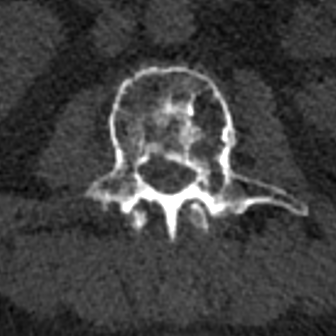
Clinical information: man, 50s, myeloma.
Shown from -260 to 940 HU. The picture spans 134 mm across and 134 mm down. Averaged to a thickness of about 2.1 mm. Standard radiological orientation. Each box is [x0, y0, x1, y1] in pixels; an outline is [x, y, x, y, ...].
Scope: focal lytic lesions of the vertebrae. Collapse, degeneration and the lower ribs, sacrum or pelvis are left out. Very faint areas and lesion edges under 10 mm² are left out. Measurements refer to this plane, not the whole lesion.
Axial CT slice, enlarged on the vertebra, standard (polyenergetic) image; non-contrast, dual-layer spectral CT.
Lumbar spine.
Recorded lesions:
7 x 5 mm focal lytic lesion, at [115, 121, 127, 137]. Focal lytic lesion, 40 x 13 mm, in 2 parts (size of the first), outline [206, 91, 210, 94, 210, 100, 216, 101, 221, 106, 224, 121, 219, 130, 222, 143, 217, 146, 212, 156, 212, 160, 219, 165, 219, 172, 222, 176, 221, 186, 214, 191, 211, 190, 212, 169, 208, 158, 196, 156, 191, 150, 192, 145, 199, 145, 202, 140, 207, 141, 209, 145, 215, 141, 210, 131, 201, 129, 194, 120, 196, 97] and [145, 126, 163, 142]. 13 x 6 mm focal lytic lesion, outline [237, 179, 241, 182, 263, 187, 265, 190, 256, 195, 234, 194, 233, 182].
Summary: three focal lytic lesions. Largest: 40 x 13 mm.